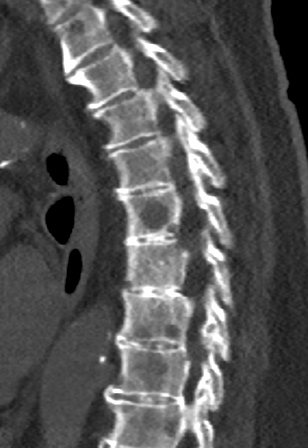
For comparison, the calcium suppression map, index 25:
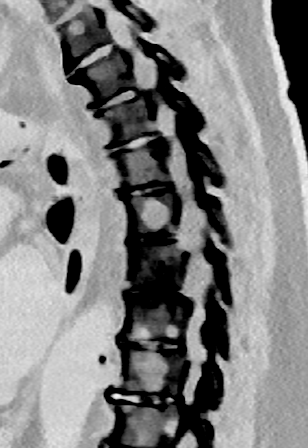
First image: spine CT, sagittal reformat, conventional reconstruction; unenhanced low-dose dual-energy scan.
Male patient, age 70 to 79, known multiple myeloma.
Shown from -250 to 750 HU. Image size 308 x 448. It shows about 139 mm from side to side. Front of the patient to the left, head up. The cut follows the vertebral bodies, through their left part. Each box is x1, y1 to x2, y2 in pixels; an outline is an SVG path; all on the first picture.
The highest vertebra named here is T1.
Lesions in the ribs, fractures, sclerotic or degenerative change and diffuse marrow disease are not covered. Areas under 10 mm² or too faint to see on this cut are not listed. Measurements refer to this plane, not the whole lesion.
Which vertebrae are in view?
Vertebrae in view: T1 to T10.
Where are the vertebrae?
T1: x1=39 y1=0 x2=81 y2=23; T2: x1=54 y1=0 x2=153 y2=74; T3: x1=67 y1=36 x2=185 y2=108; T4: x1=93 y1=70 x2=205 y2=149; T5: x1=111 y1=117 x2=223 y2=195; T6: x1=119 y1=169 x2=231 y2=248; T7: x1=124 y1=230 x2=231 y2=303; T8: x1=117 y1=288 x2=229 y2=360; T9: x1=104 y1=334 x2=222 y2=409; T10: x1=103 y1=388 x2=214 y2=447
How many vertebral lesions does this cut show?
Five focal lytic lesions.
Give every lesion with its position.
7 by 6 mm focal lytic lesion, at x1=69 y1=20 x2=84 y2=34.
13 by 12 mm focal lytic lesion, at x1=141 y1=201 x2=167 y2=228.
7 by 6 mm focal lytic lesion, at x1=165 y1=325 x2=177 y2=337.
13 by 8 mm focal lytic lesion, at x1=137 y1=356 x2=166 y2=372.
8 by 5 mm focal lytic lesion, at x1=165 y1=420 x2=177 y2=436.